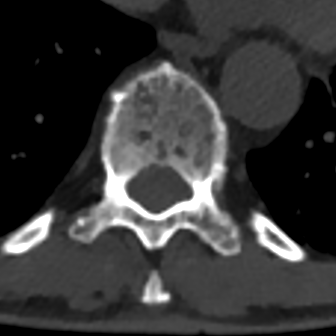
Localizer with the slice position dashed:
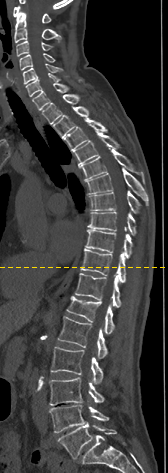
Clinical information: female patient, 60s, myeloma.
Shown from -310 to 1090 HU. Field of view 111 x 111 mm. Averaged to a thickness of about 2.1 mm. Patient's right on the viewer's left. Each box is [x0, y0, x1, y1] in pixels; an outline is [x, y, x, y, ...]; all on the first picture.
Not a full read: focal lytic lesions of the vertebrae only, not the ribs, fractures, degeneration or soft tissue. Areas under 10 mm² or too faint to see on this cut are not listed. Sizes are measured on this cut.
First image: transverse CT image centered on the spine, 40 keV virtual monoenergetic image; unenhanced low-dose dual-energy scan.
Levels in the slice: T9 and T10.
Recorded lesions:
- 12 x 5 mm osteolytic lesion, outline [138, 84, 147, 87, 148, 93, 157, 100, 156, 115, 152, 114, 150, 104, 141, 103, 137, 99, 135, 93].
- 4 x 3 mm osteolytic lesion, at [138, 131, 151, 139].
- 7 x 4 mm osteolytic lesion, at [179, 119, 192, 136].